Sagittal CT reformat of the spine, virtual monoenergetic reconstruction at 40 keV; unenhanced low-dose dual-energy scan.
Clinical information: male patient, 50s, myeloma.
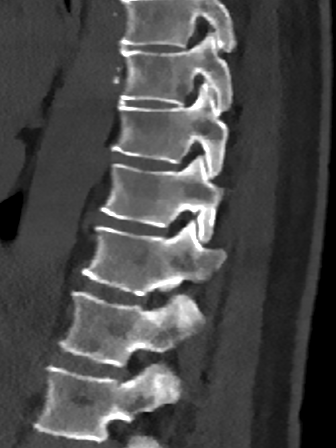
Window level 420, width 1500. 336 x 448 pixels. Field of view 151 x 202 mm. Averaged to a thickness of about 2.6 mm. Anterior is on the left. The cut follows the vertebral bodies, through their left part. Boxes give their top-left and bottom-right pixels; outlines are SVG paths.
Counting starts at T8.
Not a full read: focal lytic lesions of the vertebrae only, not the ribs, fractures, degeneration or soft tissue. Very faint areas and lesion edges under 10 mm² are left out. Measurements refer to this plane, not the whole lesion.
The image shows T8 to L3.
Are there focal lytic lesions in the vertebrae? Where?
Lytic lesion, 0.5 x 0.5 cm, at x1=177 y1=84 x2=187 y2=94.
Lytic lesion, 1.0 x 0.4 cm, at x1=171 y1=259 x2=191 y2=269.
Lytic lesion, 0.9 x 0.4 cm, at x1=73 y1=396 x2=93 y2=405.